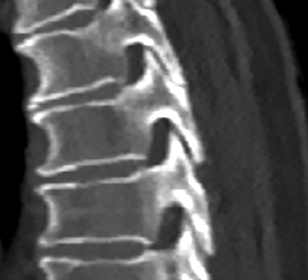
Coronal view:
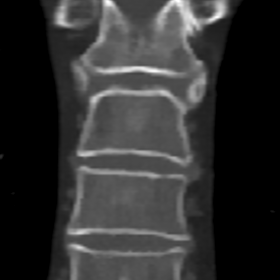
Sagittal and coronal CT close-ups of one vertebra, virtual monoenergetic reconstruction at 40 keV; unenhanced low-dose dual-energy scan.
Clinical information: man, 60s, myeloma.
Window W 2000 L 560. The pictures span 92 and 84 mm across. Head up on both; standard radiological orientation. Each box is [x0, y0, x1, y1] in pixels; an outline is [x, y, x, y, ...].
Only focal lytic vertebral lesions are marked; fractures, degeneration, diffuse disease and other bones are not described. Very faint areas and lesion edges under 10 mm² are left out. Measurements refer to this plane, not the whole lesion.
Region: thoracic spine.
The pictures are centered on T7. Also in view: T5, T6, T8 and T9.
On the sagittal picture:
| Finding | Size | Location |
|---|---|---|
| lytic lesion | 8 x 4 mm | [102, 107, 117, 133] |
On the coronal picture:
| Label | Size on this cut | Position |
|---|---|---|
| lytic lesion | 7 x 5 mm | [96, 98, 111, 121] |
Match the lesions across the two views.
Sagittal [102, 107, 117, 133] matches coronal [96, 98, 111, 121]; AP 5 mm, transverse 5 mm, craniocaudal 8 mm.